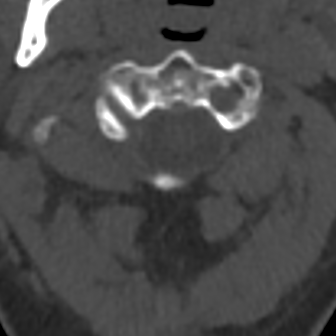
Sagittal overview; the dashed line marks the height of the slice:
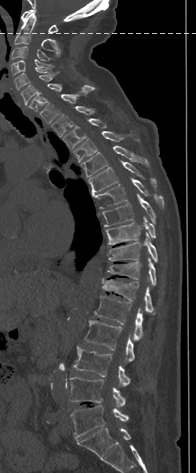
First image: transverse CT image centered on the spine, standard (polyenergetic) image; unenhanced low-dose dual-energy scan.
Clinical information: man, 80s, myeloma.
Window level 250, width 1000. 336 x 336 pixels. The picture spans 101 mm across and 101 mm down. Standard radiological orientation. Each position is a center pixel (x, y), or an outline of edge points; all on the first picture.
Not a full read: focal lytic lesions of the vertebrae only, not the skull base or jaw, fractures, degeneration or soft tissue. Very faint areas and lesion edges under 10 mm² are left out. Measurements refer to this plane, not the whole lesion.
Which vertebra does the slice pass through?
The slice cuts parts of C1 and C2.
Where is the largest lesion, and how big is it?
0.9 x 0.5 cm lytic lesion, outline (176, 57) (182, 57) (189, 64) (189, 68) (176, 69) (169, 75) (162, 75) (163, 69).